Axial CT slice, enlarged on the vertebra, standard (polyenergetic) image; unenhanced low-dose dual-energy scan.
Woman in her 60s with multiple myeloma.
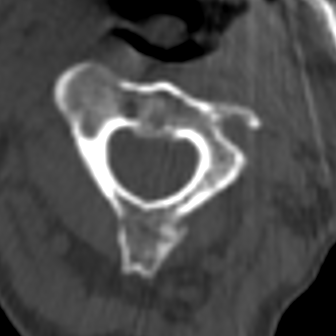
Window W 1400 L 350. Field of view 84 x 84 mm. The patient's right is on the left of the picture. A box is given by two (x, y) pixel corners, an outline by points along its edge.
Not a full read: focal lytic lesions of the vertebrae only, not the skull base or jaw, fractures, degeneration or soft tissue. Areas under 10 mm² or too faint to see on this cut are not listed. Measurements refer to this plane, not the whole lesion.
The slice passes through C2.
The vertebra's cross-section is at (55, 63)-(261, 277).
Recorded lesions:
[{"label": "lytic lesion", "size": "7 x 4 mm", "location": "(122, 91)-(136, 117)"},
{"label": "lytic lesion", "size": "8 x 3 mm", "location": "(161, 91)-(187, 113)"}]